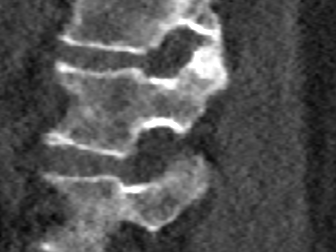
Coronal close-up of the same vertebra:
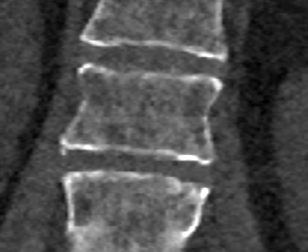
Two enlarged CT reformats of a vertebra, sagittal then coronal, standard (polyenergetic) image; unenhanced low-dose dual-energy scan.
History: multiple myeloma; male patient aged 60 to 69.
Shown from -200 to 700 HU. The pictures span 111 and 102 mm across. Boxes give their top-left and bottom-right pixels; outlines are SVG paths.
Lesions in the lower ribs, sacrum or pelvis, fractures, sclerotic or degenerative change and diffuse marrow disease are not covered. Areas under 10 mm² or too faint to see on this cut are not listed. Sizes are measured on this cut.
Region: thoracic and lumbar spine.
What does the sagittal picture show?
12 x 10 mm lytic lesion, outline M102 13L108 15L110 23L119 27V38L110 40L108 43L84 35L93 28L88 21Z; mean about 60 HU.
7 x 5 mm lytic lesion, at x1=109 y1=122 x2=128 y2=138.
12 x 8 mm lytic lesion, outline M119 79H127L135 86L131 92L123 95L128 104L121 110H111V95L114 91L110 86L116 84Z; mean about 60 HU.
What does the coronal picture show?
6 x 4 mm lytic lesion, at x1=76 y1=123 x2=89 y2=140.
8 x 6 mm lytic lesion, outline M111 124L121 126L119 131L126 138L125 143L109 141L107 127Z.
12 x 7 mm lytic lesion, outline M193 84H201L211 92L206 99L201 101L205 106L201 115L185 116V102L192 93Z; mean about 60 HU.
7 x 4 mm lytic lesion, at x1=189 y1=128 x2=203 y2=143.
10 x 6 mm lytic lesion, outline M76 195H83L91 201V212L87 223L77 224L74 217Z; mean about 40 HU.
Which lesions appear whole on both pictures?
The lesion at x1=109 y1=122 x2=128 y2=138 (sagittal) is the one at x1=189 y1=128 x2=203 y2=143 (coronal): 6 mm front to back, 5 mm side to side, 5 mm tall.
The lesion at x1=110 y1=79 x2=135 y2=110 (sagittal) is the one at x1=184 y1=84 x2=211 y2=116 (coronal): 8 mm front to back, 9 mm side to side, 11 mm tall.